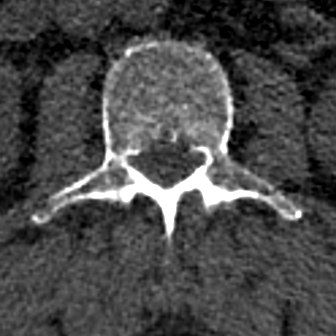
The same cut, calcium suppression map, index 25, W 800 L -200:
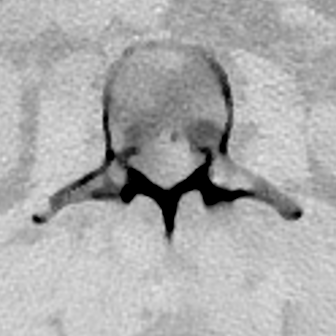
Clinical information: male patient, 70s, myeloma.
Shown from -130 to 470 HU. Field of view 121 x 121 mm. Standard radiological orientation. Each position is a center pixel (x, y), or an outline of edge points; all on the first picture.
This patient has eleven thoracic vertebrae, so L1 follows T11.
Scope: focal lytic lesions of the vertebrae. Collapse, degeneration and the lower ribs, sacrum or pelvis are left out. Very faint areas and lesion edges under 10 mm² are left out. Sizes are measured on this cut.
First image: axial CT slice, enlarged on the vertebra, conventional image; unenhanced low-dose dual-energy scan.
Region: lumbar spine.
This is L3.
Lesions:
No focal lytic lesion is marked on this image.